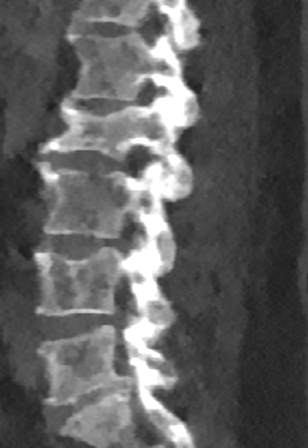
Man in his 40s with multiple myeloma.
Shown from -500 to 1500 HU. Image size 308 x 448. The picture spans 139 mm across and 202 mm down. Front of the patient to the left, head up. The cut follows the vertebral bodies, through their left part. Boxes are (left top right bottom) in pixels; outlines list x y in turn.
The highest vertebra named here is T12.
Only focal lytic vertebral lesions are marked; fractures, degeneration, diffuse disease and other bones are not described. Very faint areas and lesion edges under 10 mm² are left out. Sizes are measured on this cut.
Spine CT, sagittal reformat, virtual monoenergetic reconstruction at 40 keV; low-dose technique without contrast.
Levels shown: T12 to L5.
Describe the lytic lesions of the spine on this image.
0.7 x 0.4 cm osteolytic lesion, at (105 5 119 14). Osteolytic lesion, 0.6 x 0.4 cm, at (99 78 111 87). 0.6 x 0.2 cm osteolytic lesion, at (83 127 95 134). Osteolytic lesion, 3.1 x 2.5 cm, outline (91 173 110 179 113 191 127 197 121 206 113 204 109 198 101 198 100 204 93 200 86 200 83 208 95 210 97 225 93 229 89 229 83 222 78 225 73 224 79 217 63 208 66 205 66 196 60 186 62 176 68 176 69 184 80 184 86 187 88 185 84 183). 2.2 x 1.0 cm osteolytic lesion, in 2 parts (size of the first), outline (56 261 66 266 63 269 63 275 71 279 69 282 69 289 76 293 75 296 69 298 65 308 62 308 57 303 57 298 61 293 55 289 55 282 59 279 59 276 52 271 53 263) and outline (90 264 99 266 101 268 100 271 106 275 104 281 107 287 96 287 96 292 93 295 90 295 92 289 96 287 93 283 94 275 77 275 80 269 84 269). 1.6 x 1.0 cm osteolytic lesion, outline (85 340 89 341 86 345 87 353 80 364 73 366 64 363 60 359 65 356 64 350 68 346 79 346 81 342).
In all, six osteolytic lesions on this image. The largest measures 3.1 x 2.5 cm.